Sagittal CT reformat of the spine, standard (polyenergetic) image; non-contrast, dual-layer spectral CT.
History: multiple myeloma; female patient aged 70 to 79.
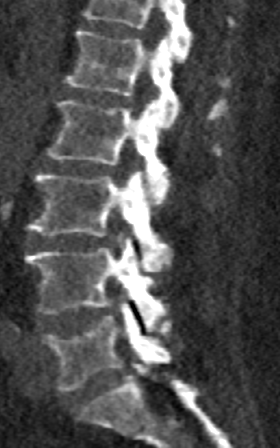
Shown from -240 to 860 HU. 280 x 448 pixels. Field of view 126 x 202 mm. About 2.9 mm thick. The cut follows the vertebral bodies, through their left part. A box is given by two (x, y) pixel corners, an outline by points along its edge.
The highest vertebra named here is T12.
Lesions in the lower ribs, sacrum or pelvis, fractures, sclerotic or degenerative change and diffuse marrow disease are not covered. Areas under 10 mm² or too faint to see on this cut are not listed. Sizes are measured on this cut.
Vertebrae in view: T12 to L5.
Findings:
Focal lytic lesion, 12 x 8 mm, at (75, 191)-(99, 209).
Total: one focal lytic lesion.